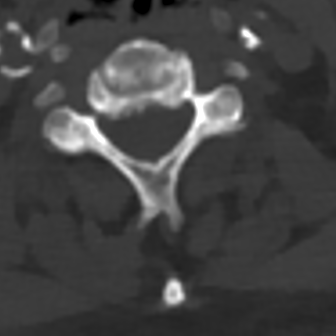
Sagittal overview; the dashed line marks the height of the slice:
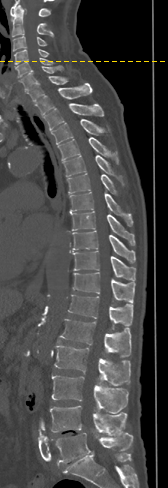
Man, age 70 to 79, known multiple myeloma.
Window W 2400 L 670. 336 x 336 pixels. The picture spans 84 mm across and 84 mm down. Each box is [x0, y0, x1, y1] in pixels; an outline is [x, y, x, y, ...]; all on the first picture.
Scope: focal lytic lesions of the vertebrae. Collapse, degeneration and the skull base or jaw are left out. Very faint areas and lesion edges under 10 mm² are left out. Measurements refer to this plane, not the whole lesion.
First image: spine CT, axial close-up, virtual monoenergetic reconstruction at 40 keV; non-contrast, dual-layer spectral CT.
The slice cuts parts of C4 and C5.
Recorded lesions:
No focal lytic lesion is marked on this image.